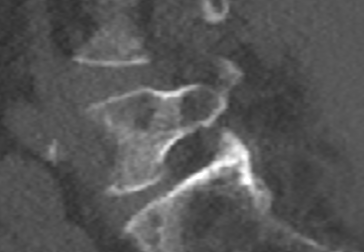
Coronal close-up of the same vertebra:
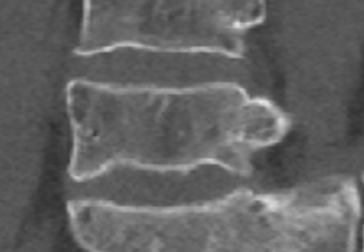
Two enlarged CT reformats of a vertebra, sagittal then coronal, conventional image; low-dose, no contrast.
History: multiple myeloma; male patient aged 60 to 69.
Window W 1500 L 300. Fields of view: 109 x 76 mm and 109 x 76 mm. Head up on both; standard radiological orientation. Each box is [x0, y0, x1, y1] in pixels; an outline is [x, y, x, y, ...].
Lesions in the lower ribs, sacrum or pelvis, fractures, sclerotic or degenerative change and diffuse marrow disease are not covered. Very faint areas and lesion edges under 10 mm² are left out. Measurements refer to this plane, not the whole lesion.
Region: lumbar spine.
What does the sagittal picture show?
- Osteolytic lesion, 10 x 6 mm, at [134, 95, 153, 128].
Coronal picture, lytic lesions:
- Osteolytic lesion, 10 x 5 mm, at [74, 86, 89, 120].
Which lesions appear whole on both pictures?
The lesion at [134, 95, 153, 128] (sagittal) is the one at [74, 86, 89, 120] (coronal): 6 mm front to back, 5 mm side to side, 10 mm tall.